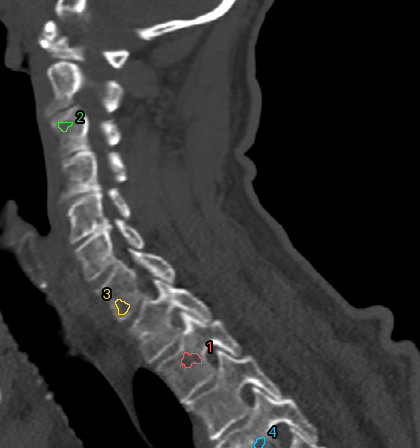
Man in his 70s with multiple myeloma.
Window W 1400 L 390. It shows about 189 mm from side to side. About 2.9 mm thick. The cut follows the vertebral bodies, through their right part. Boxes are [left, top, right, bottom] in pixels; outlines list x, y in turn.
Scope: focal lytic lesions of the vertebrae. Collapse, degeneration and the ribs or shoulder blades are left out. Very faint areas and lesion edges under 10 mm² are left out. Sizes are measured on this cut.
Sagittal CT reformat of the spine, standard (polyenergetic) image; non-contrast, dual-layer spectral CT.
Levels shown: C1 to T5.
Vertebrae:
C1: [38, 22, 128, 67]
C2: [47, 62, 122, 111]
C3: [51, 106, 120, 154]
C4: [62, 150, 126, 198]
C5: [69, 189, 128, 242]
C6: [75, 219, 144, 281]
C7: [97, 250, 174, 321]
T1: [131, 280, 211, 362]
T2: [156, 313, 241, 402]
T3: [186, 351, 281, 439]
T4: [214, 388, 317, 447]
T5: [290, 429, 325, 447]
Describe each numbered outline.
1. 8 x 6 mm osteolytic lesion, at [182, 353, 200, 366].
2. 6 x 3 mm osteolytic lesion, at [59, 123, 71, 130].
3. 6 x 5 mm osteolytic lesion, at [116, 300, 128, 313].
4. Osteolytic lesion, partly shown, at [255, 438, 263, 447].